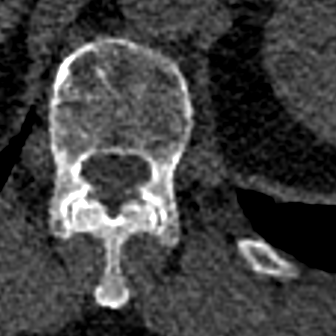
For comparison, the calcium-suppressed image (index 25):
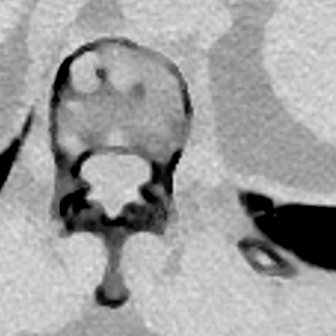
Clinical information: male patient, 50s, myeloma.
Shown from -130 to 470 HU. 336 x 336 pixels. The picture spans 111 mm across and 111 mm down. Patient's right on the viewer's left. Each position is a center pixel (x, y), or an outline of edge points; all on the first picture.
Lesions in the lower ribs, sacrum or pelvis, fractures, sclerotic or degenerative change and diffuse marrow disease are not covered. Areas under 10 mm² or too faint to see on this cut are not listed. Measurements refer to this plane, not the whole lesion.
Top picture: transverse CT image centered on the spine, conventional image; unenhanced low-dose dual-energy scan.
Thoracic and lumbar spine.
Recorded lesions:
| Label | Size on this cut | Position |
|---|---|---|
| osteolytic lesion | 8 by 6 mm | center (73, 144) |
| osteolytic lesion | 14 by 10 mm | seen as 2 separate areas, of which the first was measured, center (84, 72) and center (118, 75) |